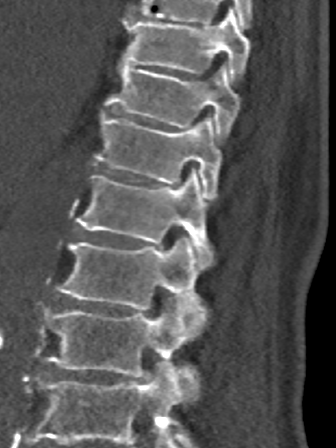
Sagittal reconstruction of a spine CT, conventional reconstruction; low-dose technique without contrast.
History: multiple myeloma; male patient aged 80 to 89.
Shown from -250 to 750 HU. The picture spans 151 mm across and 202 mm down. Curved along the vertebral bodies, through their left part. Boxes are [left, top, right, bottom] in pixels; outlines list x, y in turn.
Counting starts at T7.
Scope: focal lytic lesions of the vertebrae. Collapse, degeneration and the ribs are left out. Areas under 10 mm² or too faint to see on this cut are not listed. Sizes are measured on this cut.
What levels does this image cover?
Levels shown: T7 to L3.
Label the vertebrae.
T7: [138, 0, 252, 27]
T8: [125, 8, 249, 80]
T9: [105, 62, 239, 138]
T10: [94, 117, 221, 198]
T11: [76, 170, 213, 266]
T12: [57, 237, 204, 313]
L1: [44, 299, 205, 376]
L2: [29, 362, 193, 447]
L3: [155, 430, 178, 447]
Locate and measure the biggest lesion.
Partly shown focal osteolytic lesion, at [151, 0, 158, 12].